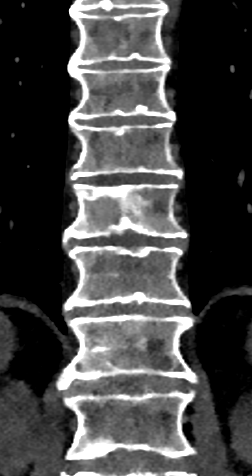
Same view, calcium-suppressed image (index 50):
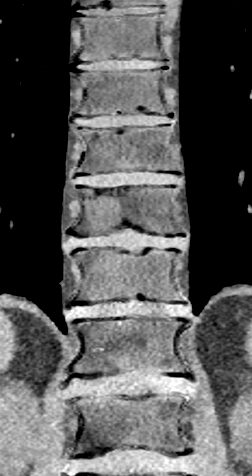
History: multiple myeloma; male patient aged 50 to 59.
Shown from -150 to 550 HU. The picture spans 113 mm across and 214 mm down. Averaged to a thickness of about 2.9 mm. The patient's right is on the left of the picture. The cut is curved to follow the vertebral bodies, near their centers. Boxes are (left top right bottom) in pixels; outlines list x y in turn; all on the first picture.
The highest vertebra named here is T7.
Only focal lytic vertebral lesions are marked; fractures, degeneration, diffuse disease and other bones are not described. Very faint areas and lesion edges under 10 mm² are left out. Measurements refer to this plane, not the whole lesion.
Top picture: coronal CT reformat of the spine, virtual monoenergetic reconstruction at 40 keV; low-dose technique without contrast.
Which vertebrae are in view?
Vertebrae in view: T7 to L3.
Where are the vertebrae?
T7: (72 0 164 9)
T8: (71 12 168 64)
T9: (71 67 174 117)
T10: (74 124 181 177)
T11: (65 185 185 237)
T12: (65 247 189 308)
L1: (58 316 196 387)
L2: (65 393 194 459)
L3: (63 471 194 475)
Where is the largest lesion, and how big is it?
11 x 7 mm focal osteolytic lesion, in 2 parts (size of the first), (153 356 174 370) and (146 339 161 353).
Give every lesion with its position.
6 x 4 mm focal osteolytic lesion, at (138 29 151 37).
7 x 5 mm focal osteolytic lesion, in 2 parts (size of the first), (93 152 105 167) and (89 132 99 148).
6 x 4 mm focal osteolytic lesion, at (154 204 164 212).
11 x 7 mm focal osteolytic lesion, in 2 parts (size of the first), (153 356 174 370) and (146 339 161 353).